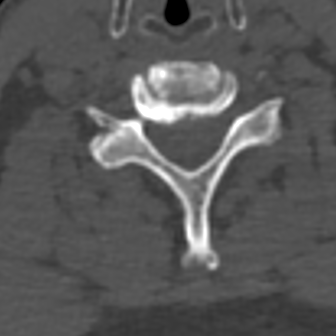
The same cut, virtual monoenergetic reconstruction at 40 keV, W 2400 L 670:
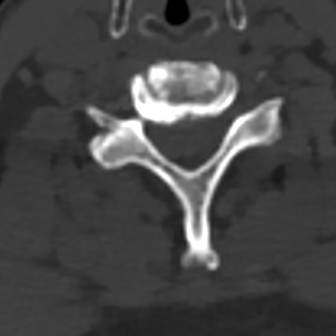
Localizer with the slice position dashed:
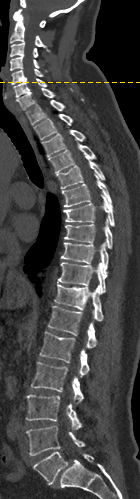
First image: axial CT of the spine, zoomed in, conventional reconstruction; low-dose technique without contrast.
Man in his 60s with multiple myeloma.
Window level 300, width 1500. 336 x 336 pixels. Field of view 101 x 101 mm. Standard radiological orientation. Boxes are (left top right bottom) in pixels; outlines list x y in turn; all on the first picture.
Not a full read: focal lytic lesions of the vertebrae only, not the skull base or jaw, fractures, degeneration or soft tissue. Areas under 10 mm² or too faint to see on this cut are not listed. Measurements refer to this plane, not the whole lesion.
Levels in the slice: C5 and C6.
The vertebra's cross-section is at (86 76 281 269).
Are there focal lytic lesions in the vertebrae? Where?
No focal lytic lesion is marked on this image.